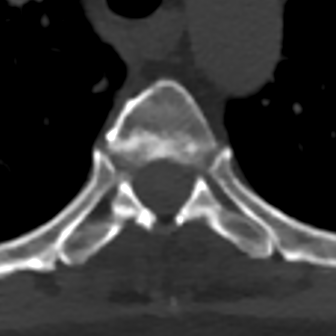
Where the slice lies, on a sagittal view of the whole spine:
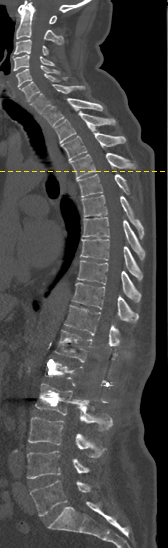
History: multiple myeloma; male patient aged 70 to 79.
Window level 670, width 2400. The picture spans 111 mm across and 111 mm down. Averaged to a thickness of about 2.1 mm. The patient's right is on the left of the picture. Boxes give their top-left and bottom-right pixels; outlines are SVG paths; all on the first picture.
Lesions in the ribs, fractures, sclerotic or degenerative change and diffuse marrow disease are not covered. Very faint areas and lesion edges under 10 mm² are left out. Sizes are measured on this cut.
Top picture: axial CT of the spine, zoomed in, monoenergetic 40 keV image; low-dose, no contrast.
Levels in the slice: T4 and T5.
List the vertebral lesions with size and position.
No lytic lesion is recorded on this cut.